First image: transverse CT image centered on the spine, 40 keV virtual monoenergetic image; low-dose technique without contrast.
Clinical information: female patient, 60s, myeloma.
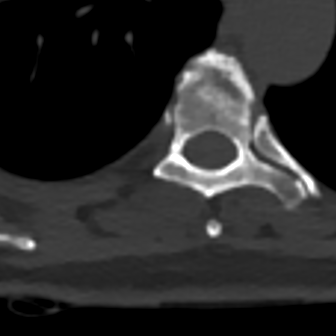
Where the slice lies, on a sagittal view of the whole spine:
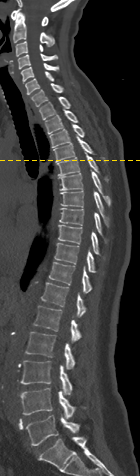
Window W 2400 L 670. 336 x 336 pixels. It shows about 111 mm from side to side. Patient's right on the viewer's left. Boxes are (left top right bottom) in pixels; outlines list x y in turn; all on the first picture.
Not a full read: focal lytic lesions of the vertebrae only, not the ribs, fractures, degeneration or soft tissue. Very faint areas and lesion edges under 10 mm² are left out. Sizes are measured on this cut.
The slice cuts parts of T4 and T5.
T5 lies at (154 72 306 207).
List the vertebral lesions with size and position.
No lytic lesion was outlined on this cut.